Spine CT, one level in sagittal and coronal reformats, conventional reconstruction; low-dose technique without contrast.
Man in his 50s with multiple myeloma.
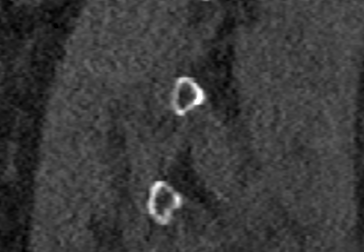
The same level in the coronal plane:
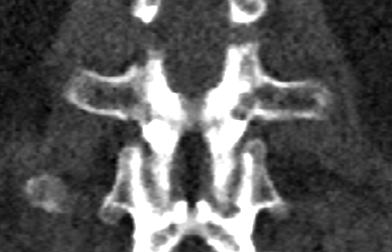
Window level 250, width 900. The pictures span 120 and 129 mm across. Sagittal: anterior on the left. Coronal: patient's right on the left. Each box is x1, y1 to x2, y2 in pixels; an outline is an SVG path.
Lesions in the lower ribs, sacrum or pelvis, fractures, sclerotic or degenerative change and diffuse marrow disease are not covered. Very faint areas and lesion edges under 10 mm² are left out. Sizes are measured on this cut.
Region: lumbar spine.
Centered on L3. Also in view: L2 and L4.
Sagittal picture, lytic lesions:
| Label | Size on this cut | Position |
|---|---|---|
| focal osteolytic lesion | 6 by 4 mm | x1=179 y1=88 x2=192 y2=105 |
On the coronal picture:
| Finding | Size | Location |
|---|---|---|
| focal osteolytic lesion | 11 by 5 mm, attenuation near -20 HU | x1=280 y1=93 x2=313 y2=108 |
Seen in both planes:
The lesion at x1=179 y1=88 x2=192 y2=105 (sagittal) is the one at x1=280 y1=93 x2=313 y2=108 (coronal): 4 mm front to back, 11 mm side to side, 6 mm tall.